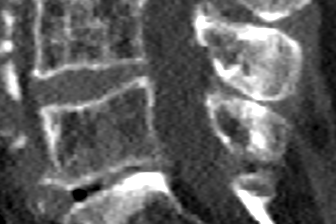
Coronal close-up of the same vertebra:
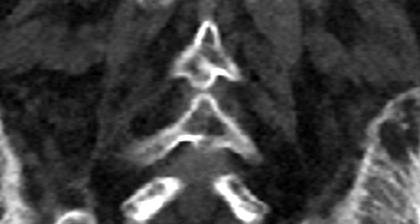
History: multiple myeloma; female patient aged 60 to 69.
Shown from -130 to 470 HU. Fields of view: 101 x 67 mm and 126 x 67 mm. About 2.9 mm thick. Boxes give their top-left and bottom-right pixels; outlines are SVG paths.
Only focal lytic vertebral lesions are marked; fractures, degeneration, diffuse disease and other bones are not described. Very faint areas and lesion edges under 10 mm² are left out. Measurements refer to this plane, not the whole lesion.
Two enlarged CT reformats of a vertebra, sagittal then coronal, 80 keV virtual monoenergetic image; low-dose, no contrast.
Region: lumbar spine.
The pictures are centered on L5. Neighbors in view: L3 and L4.
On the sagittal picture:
- Partly shown focal osteolytic lesion, in 5 parts, x1=41 y1=0 x2=63 y2=33, x1=94 y1=0 x2=130 y2=21, x1=116 y1=22 x2=131 y2=57, x1=87 y1=46 x2=99 y2=59 and x1=71 y1=40 x2=82 y2=53.
- 15 x 11 mm focal osteolytic lesion, at x1=58 y1=112 x2=96 y2=160.
- 14 x 6 mm focal osteolytic lesion, at x1=123 y1=90 x2=144 y2=136.
- 9 x 4 mm focal osteolytic lesion, at x1=224 y1=119 x2=245 y2=145.
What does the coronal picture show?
10 x 6 mm focal osteolytic lesion, at x1=191 y1=114 x2=223 y2=136.
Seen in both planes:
The lesion at x1=224 y1=119 x2=245 y2=145 (sagittal) is the one at x1=191 y1=114 x2=223 y2=136 (coronal): 6 mm front to back, 10 mm side to side, 8 mm tall.